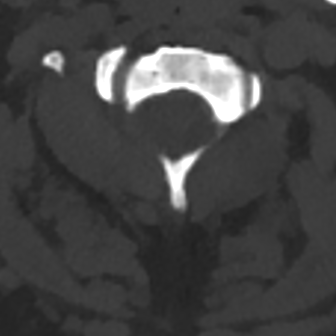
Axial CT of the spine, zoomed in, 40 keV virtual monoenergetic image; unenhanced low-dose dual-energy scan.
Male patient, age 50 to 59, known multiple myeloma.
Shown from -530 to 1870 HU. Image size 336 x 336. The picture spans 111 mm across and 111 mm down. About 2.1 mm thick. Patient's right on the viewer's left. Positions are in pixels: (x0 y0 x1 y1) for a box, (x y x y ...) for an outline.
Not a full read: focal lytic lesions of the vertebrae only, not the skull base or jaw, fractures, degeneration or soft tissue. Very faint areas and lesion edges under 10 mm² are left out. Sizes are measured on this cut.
The slice cuts parts of C1 and C2.
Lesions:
No lytic lesion is recorded on this cut.